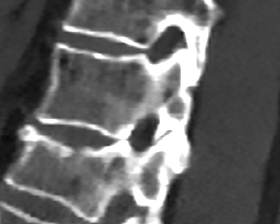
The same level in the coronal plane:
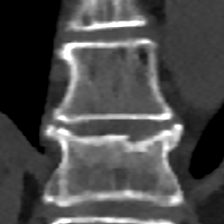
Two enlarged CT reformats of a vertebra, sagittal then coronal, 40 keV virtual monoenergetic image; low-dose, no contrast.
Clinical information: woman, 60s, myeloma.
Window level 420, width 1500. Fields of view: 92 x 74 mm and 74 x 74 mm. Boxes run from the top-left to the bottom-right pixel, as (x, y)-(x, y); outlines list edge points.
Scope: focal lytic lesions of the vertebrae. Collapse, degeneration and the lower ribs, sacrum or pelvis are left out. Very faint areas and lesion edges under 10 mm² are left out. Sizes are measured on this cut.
Thoracic and lumbar spine.
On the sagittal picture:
Partly visible osteolytic lesion, at (113, 0)-(124, 13). Osteolytic lesion, 1.4 x 0.7 cm, outline (61, 50) (64, 50) (70, 59) (78, 59) (80, 62) (77, 71) (79, 79) (65, 91) (57, 89) (60, 84). Osteolytic lesion, 0.6 x 0.3 cm, at (116, 70)-(127, 87).
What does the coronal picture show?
0.9 x 0.4 cm osteolytic lesion, at (89, 54)-(102, 80). 0.4 x 0.3 cm osteolytic lesion, at (112, 80)-(121, 91). 1.3 x 0.4 cm osteolytic lesion, outline (139, 45) (143, 45) (147, 52) (147, 69) (142, 72) (147, 80) (143, 85) (136, 81) (135, 76) (136, 69) (141, 63).
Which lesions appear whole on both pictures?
Sagittal (57, 50)-(80, 91) matches coronal (135, 45)-(147, 85); AP 8 mm, transverse 4 mm, craniocaudal 14 mm.